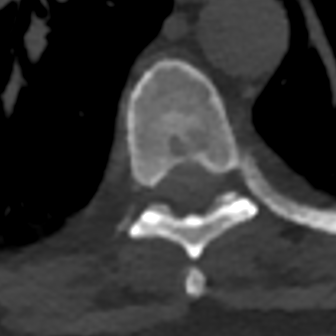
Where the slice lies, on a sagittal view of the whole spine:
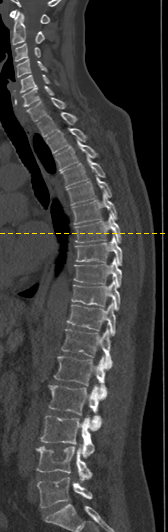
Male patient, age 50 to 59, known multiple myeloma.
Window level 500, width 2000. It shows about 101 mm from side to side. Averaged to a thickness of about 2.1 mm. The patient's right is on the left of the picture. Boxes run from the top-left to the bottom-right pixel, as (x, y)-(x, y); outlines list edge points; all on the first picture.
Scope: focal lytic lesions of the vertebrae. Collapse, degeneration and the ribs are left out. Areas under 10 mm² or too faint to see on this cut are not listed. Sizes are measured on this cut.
First image: transverse CT image centered on the spine, monoenergetic 40 keV image; unenhanced low-dose dual-energy scan.
Levels in the slice: T6 and T7.
The vertebra's cross-section is at (128, 59)-(257, 256).
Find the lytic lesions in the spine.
Lytic lesion, 7 by 5 mm, at (170, 137)-(185, 155).
Summary: one lytic lesion.